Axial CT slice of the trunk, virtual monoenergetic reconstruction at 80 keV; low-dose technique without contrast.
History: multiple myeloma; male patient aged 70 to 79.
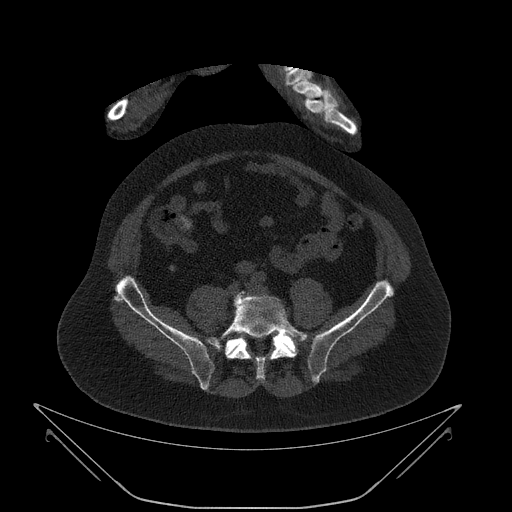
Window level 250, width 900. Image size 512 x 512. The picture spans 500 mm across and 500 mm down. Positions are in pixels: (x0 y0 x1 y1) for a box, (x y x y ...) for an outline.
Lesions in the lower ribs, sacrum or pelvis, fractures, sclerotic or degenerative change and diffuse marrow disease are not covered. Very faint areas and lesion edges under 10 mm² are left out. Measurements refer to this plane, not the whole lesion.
The slice lies in the lumbar spine.
This is L5.
L5 lies at (223 295 300 377).
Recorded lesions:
No lytic lesion is recorded on this cut.